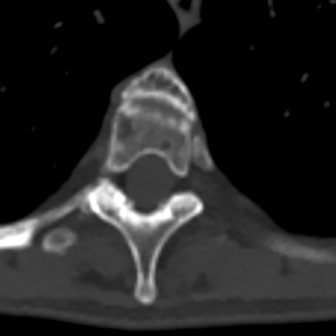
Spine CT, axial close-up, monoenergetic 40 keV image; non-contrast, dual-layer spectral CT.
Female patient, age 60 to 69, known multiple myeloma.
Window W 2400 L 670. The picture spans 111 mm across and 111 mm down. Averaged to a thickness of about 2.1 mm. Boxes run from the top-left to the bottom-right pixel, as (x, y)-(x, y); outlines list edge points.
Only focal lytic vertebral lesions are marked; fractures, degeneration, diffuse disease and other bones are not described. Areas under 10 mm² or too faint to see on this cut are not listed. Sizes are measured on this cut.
The slice lies in the thoracic spine.
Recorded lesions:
- Focal lytic lesion, 7 x 3 mm, at (150, 74)-(169, 85).
- Focal lytic lesion, 7 x 5 mm, at (117, 119)-(132, 138).